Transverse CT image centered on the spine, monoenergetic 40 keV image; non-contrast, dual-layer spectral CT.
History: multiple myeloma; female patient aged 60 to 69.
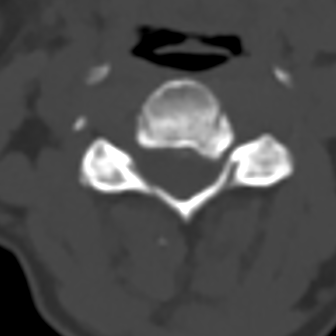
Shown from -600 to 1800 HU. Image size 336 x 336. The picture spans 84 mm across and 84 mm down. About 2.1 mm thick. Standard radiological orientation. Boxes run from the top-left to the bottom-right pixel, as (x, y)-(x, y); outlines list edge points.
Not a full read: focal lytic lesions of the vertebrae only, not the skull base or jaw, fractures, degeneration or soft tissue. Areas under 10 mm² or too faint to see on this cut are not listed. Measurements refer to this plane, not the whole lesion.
Cervical spine.
Spine lesions on this image:
No lytic lesion was outlined on this cut.